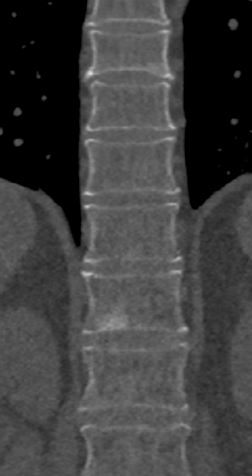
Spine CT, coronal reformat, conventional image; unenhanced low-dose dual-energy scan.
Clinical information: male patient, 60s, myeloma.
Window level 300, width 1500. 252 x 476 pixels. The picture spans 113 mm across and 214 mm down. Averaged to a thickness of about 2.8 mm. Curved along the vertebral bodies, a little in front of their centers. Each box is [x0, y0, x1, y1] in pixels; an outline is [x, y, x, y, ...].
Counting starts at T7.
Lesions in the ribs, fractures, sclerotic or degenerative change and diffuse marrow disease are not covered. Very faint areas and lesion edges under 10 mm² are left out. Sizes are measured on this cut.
Vertebrae in view: T7 to L2.
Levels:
T7: [87, 0, 168, 24]
T8: [85, 31, 172, 77]
T9: [87, 82, 174, 130]
T10: [83, 138, 180, 194]
T11: [85, 202, 182, 262]
T12: [83, 269, 186, 332]
L1: [78, 343, 189, 410]
L2: [81, 423, 190, 475]
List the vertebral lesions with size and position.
6 x 4 mm osteolytic lesion, at [110, 152, 120, 160]. Osteolytic lesion, 8 x 6 mm, at [100, 432, 115, 449]. Osteolytic lesion, 9 x 4 mm, at [158, 443, 176, 451].
Total: three osteolytic lesions.